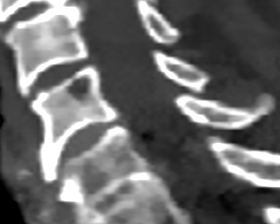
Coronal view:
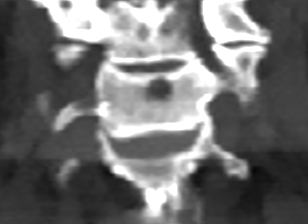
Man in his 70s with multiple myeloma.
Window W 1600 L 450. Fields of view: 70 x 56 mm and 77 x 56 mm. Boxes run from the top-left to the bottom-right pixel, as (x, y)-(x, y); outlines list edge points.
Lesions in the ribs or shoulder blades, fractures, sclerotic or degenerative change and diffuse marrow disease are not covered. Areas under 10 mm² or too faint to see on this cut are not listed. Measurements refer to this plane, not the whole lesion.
Two enlarged CT reformats of a vertebra, sagittal then coronal, 40 keV virtual monoenergetic image; non-contrast, dual-layer spectral CT.
Cervical spine.
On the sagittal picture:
| Finding | Size | Location |
|---|---|---|
| lytic lesion | 7 mm | (68, 77)-(87, 103) |
| lytic lesion | 5 mm | (115, 153)-(135, 169) |
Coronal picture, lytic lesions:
| Label | Size on this cut | Position |
|---|---|---|
| lytic lesion | 7 mm | (146, 80)-(172, 100) |
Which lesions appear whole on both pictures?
The lesion at (68, 77)-(87, 103) (sagittal) is the one at (146, 80)-(172, 100) (coronal): 5 mm front to back, 7 mm side to side, 7 mm tall.